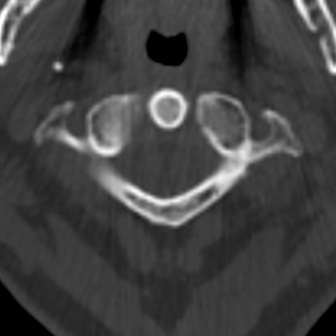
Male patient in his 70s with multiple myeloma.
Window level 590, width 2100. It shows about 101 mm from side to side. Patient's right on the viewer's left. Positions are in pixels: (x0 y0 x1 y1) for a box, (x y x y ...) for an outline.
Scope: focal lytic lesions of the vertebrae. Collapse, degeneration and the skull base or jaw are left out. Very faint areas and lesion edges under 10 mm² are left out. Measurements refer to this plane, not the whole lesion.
Transverse CT image centered on the spine, conventional reconstruction; low-dose, no contrast.
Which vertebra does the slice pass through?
Levels in the slice: C1 and C2.
C1 lies at (34 92 299 224).
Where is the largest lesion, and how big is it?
No focal lytic lesion is marked on this image.